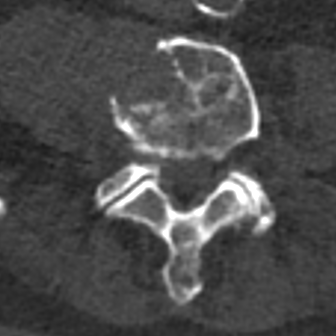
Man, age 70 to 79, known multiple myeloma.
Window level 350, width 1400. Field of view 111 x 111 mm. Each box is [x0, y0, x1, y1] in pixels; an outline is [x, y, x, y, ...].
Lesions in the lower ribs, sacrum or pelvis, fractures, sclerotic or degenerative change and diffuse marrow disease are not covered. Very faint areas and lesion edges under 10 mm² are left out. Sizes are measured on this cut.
Transverse CT image centered on the spine, conventional image; low-dose technique without contrast.
Region: lumbar spine.
Levels in the slice: L4 and L5.
Vertebra: [108, 37, 260, 305].
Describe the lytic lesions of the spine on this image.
21 by 15 mm focal osteolytic lesion, in 3 parts (size of the first), [140, 51, 186, 112], [175, 48, 218, 77] and [222, 100, 248, 124]. 4 by 3 mm focal osteolytic lesion, at [179, 276, 192, 284].
In all, two focal osteolytic lesions on this image. Largest: 21 by 15 mm.